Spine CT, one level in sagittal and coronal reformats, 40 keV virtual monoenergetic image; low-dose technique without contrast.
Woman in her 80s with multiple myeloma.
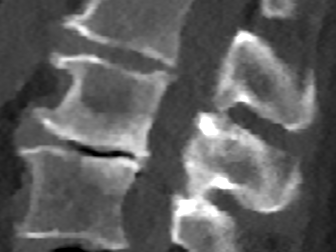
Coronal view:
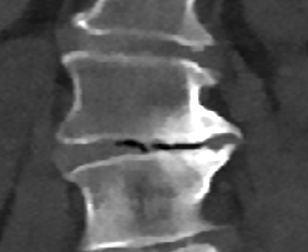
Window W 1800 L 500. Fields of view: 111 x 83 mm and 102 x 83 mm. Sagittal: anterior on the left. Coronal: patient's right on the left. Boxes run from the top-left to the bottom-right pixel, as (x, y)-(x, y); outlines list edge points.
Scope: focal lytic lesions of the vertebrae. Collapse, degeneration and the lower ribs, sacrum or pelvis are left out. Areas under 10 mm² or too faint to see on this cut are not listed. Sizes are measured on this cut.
Region: thoracic and lumbar spine.
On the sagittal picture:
Lytic lesion, 16 x 6 mm, at (81, 93)-(128, 112). Lytic lesion, 7 x 4 mm, at (53, 191)-(72, 204).
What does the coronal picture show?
Lytic lesion, 14 x 6 mm, at (144, 86)-(186, 105).
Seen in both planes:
The lesion at (81, 93)-(128, 112) (sagittal) is the one at (144, 86)-(186, 105) (coronal): 16 mm front to back, 14 mm side to side, 6 mm tall.